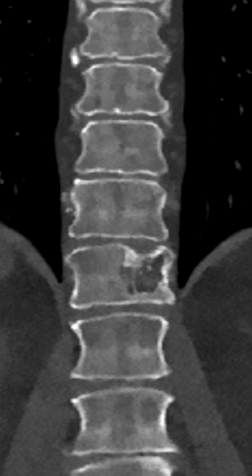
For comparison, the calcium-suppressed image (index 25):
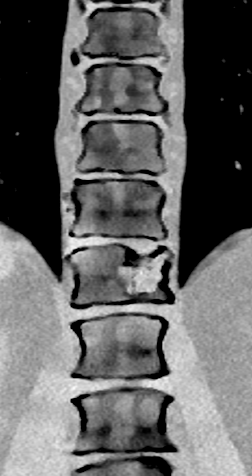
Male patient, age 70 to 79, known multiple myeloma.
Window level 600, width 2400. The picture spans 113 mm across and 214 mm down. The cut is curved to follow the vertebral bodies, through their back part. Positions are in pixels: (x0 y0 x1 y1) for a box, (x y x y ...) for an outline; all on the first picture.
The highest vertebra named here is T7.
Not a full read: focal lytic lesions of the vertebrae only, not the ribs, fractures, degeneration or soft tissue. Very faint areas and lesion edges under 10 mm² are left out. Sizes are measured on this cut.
First image: coronal reconstruction of a spine CT, monoenergetic 40 keV image; unenhanced low-dose dual-energy scan.
Levels shown: T7 to L3.
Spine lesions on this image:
Focal osteolytic lesion, 2.3 x 1.2 cm, outline (160 255 163 256 163 260 159 267 161 279 156 281 148 280 146 282 147 284 155 285 154 289 151 291 139 292 134 289 132 293 129 292 127 288 134 282 136 275 142 273 140 268 143 265 143 261 150 262).
In all, one focal osteolytic lesion on this image.